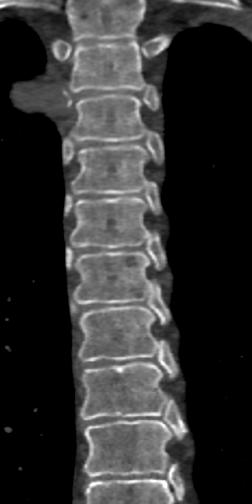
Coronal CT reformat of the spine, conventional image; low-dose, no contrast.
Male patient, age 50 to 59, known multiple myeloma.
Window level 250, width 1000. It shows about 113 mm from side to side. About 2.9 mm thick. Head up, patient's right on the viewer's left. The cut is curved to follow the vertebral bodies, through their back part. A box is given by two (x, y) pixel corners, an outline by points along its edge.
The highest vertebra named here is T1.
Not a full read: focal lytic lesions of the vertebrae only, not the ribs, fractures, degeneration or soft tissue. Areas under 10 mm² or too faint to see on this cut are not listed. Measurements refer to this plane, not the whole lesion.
Levels shown: T1 to T10.
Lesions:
Focal osteolytic lesion, partly visible, seen as 2 separate areas, (73, 0)-(97, 18) and (118, 0)-(136, 5). 5 by 3 mm focal osteolytic lesion, at (107, 219)-(114, 229). Focal osteolytic lesion, 6 by 4 mm, at (124, 257)-(136, 266).
Summary: three focal osteolytic lesions.